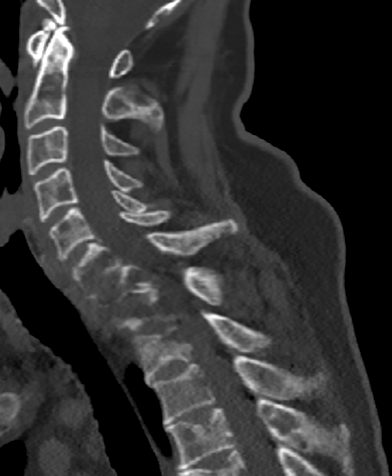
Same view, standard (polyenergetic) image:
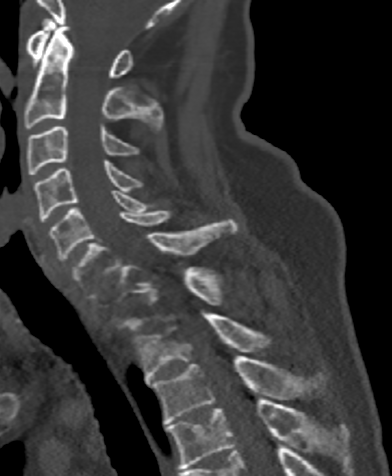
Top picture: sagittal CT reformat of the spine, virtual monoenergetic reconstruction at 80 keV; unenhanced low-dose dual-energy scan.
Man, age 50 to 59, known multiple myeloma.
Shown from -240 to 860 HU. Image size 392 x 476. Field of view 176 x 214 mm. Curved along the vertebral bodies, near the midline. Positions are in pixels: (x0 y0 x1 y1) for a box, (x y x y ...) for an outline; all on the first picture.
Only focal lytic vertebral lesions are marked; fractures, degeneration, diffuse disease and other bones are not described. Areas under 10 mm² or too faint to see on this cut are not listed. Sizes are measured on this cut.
Vertebrae in view: C1 to T5.
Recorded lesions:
Lytic lesion, 12 mm, at (38 75 60 99). 7 mm lytic lesion, at (57 186 71 200). Lytic lesion, 6 mm, at (59 222 69 232). 30 mm lytic lesion, in 3 parts (size of the first), outline (103 251 112 255 112 263 104 268 103 274 115 273 118 284 125 284 131 271 140 272 141 279 135 285 136 287 122 288 119 298 123 298 128 293 142 297 128 303 121 311 118 310 117 304 106 303 101 300 100 295 89 293 83 285 82 268), outline (151 319 165 320 168 323 164 329 166 332 175 329 181 330 182 339 180 341 162 341 163 335 146 325 146 322) and (131 303 153 317). 9 mm lytic lesion, at (190 374 209 386). Lytic lesion, 8 mm, in 2 parts (size of the first), (185 445 201 458) and (183 429 195 440).
In all, six lytic lesions on this image. Largest: 30 mm.